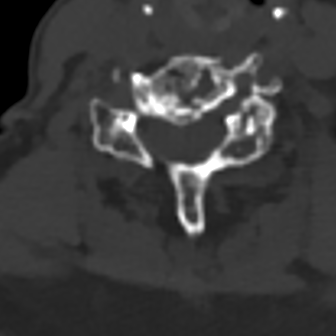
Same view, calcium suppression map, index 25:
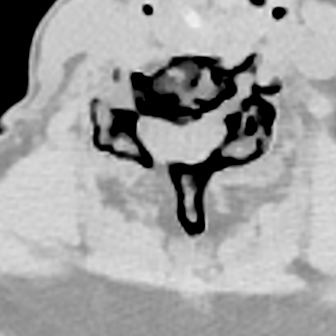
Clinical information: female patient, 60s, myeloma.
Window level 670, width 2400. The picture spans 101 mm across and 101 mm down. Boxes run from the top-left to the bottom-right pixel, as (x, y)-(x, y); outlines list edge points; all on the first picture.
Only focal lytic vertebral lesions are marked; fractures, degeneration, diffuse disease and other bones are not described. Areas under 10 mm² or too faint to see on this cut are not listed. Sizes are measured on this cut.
First image: axial CT slice, enlarged on the vertebra, 40 keV virtual monoenergetic image; low-dose technique without contrast.
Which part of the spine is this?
The slice lies in the cervical spine.
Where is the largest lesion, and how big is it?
- 12 mm focal lytic lesion, outline (202, 70) (210, 72) (213, 87) (202, 98) (195, 96) (189, 104) (185, 104) (178, 95) (181, 91) (190, 92) (197, 85).